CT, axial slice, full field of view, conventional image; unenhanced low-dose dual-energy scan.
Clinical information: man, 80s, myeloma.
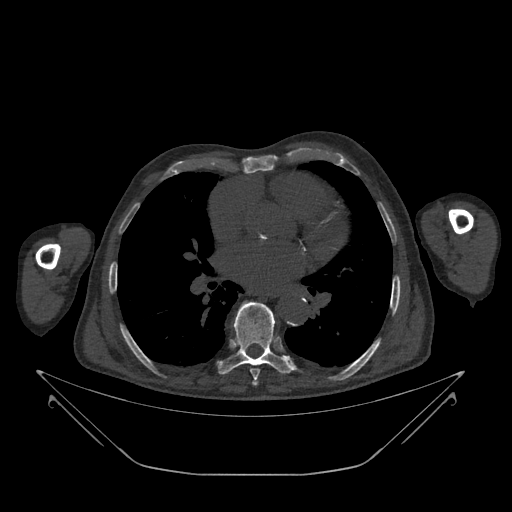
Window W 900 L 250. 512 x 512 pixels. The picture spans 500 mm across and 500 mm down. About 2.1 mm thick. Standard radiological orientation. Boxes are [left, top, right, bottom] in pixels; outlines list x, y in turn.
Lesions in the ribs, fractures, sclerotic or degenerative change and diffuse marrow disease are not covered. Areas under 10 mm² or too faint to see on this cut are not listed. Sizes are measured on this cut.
Thoracic spine.
The vertebra's cross-section is at [218, 302, 290, 373].
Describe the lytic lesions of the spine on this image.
No lytic lesion is recorded on this cut.